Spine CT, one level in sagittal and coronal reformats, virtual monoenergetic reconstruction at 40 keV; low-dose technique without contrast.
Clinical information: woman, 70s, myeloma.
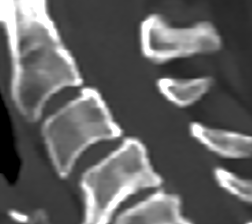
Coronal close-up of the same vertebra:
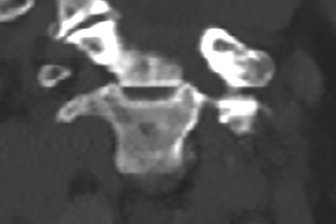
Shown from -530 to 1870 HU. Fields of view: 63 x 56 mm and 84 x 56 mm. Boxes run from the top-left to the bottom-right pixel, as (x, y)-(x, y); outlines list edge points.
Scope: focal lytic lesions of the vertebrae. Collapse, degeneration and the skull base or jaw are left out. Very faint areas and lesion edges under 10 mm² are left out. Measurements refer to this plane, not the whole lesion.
Cervical spine.
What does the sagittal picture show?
- 6 x 4 mm lytic lesion, at (23, 84)-(44, 106).
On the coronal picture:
No lytic lesion is recorded on this cut.